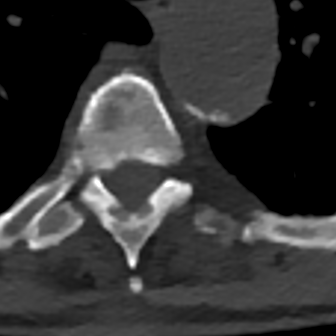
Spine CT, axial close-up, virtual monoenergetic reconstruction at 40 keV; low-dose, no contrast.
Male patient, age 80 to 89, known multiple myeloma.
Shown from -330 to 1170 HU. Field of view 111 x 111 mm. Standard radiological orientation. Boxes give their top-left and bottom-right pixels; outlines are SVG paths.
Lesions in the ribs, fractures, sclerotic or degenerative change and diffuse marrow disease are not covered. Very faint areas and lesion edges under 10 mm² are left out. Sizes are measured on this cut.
Region: thoracic spine.
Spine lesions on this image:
[{"label": "lytic lesion", "size": "9 x 6 mm", "location": "x1=102 y1=105 x2=120 y2=129"}]